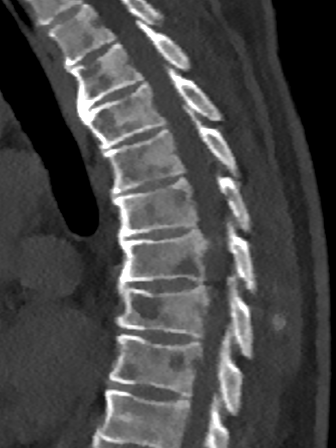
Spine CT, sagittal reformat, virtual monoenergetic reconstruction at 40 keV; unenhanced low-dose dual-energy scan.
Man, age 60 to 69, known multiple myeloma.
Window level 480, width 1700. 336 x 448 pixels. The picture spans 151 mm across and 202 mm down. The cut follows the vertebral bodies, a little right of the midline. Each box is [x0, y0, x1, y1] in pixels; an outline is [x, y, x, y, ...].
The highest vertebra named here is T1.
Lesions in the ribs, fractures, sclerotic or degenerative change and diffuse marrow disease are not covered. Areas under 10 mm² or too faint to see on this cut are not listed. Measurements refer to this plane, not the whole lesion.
The image shows T1 to T10.
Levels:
T1: [27, 0, 81, 25]; T2: [49, 0, 161, 66]; T3: [69, 25, 189, 110]; T4: [79, 69, 222, 148]; T5: [103, 110, 237, 192]; T6: [114, 177, 250, 236]; T7: [121, 226, 254, 290]; T8: [118, 279, 250, 355]; T9: [110, 333, 241, 413]; T10: [92, 390, 228, 447]
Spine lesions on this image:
Lytic lesion, 0.6 x 0.5 cm, at [82, 33, 92, 46].
Lytic lesion, 0.6 x 0.4 cm, at [89, 19, 102, 27].
Lytic lesion, 1.0 x 0.6 cm, at [82, 64, 100, 77].
Lytic lesion, 0.6 x 0.6 cm, at [97, 76, 110, 88].
Lytic lesion, 1.4 x 1.0 cm, outline [103, 109, 112, 113, 115, 121, 115, 124, 108, 124, 106, 127, 108, 129, 113, 127, 117, 128, 119, 136, 113, 137, 112, 135, 115, 133, 113, 131, 108, 132, 106, 129, 100, 131, 99, 127, 93, 124, 93, 121, 99, 118, 99, 113].
Lytic lesion, 0.5 x 0.3 cm, at [124, 97, 130, 106].
Lytic lesion, 0.9 x 0.6 cm, at [121, 161, 135, 178].
Lytic lesion, 0.6 x 0.4 cm, at [144, 202, 154, 215].
Lytic lesion, 0.7 x 0.5 cm, at [173, 189, 186, 200].
Lytic lesion, 1.3 x 0.8 cm, at [173, 258, 200, 276].
Lytic lesion, 1.7 x 1.1 cm, at [131, 295, 166, 320].
Lytic lesion, 0.8 x 0.7 cm, at [120, 363, 137, 379].
Lytic lesion, 0.4 x 0.3 cm, at [151, 348, 159, 355].
Lytic lesion, 0.9 x 0.6 cm, at [168, 353, 183, 371].